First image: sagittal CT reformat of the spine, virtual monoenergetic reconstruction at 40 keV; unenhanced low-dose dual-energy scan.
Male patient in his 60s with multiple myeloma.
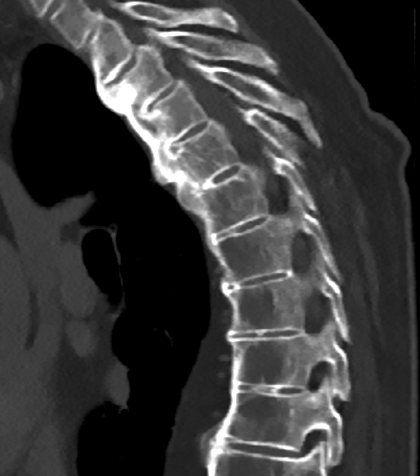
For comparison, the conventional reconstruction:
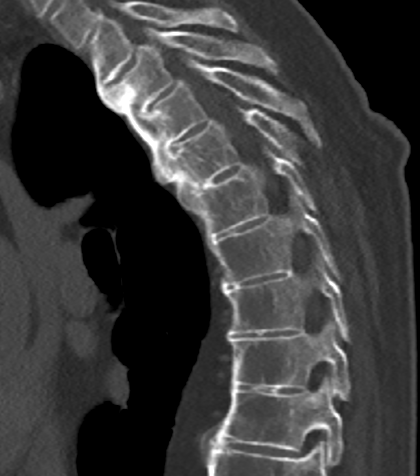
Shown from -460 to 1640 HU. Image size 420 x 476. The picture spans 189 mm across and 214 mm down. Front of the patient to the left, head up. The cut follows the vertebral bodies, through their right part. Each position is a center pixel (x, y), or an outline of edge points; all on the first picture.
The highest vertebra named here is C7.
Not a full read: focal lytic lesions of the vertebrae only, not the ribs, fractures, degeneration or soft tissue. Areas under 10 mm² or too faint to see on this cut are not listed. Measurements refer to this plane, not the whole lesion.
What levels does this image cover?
Vertebrae in view: C7 to T11.
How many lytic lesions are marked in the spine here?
Four focal lytic lesions.
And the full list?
- 1.9 x 1.6 cm focal lytic lesion, in 2 parts (size of the first), center (257, 306) and center (238, 255).
- 2.0 x 1.7 cm focal lytic lesion, outline (262, 341) (269, 341) (271, 345) (280, 349) (282, 355) (280, 377) (271, 383) (263, 378) (259, 381) (249, 381) (244, 372) (244, 354) (251, 345) (257, 346).
- 1.7 x 1.3 cm focal lytic lesion, at center (258, 410).
- Partly shown focal lytic lesion, at center (252, 465).